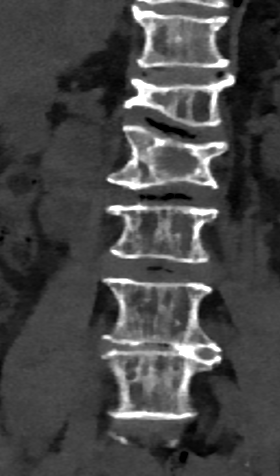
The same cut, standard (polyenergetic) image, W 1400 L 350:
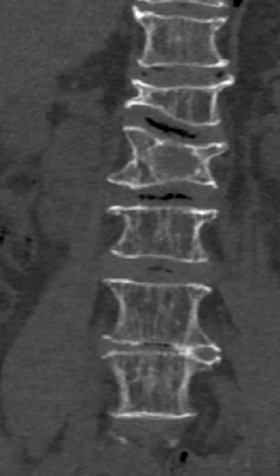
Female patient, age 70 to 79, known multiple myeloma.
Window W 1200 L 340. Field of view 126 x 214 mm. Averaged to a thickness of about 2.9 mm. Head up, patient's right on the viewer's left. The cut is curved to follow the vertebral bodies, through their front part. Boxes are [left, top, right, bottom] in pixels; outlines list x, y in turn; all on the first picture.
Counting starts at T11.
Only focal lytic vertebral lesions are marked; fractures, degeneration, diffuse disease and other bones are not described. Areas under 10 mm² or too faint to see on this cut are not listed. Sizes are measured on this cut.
First image: spine CT, coronal reformat, virtual monoenergetic reconstruction at 40 keV; non-contrast, dual-layer spectral CT.
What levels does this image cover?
Vertebrae in view: T11 to L5.
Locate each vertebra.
T11: [145, 0, 224, 6]
T12: [134, 9, 228, 66]
L1: [125, 76, 233, 125]
L2: [108, 126, 226, 187]
L3: [108, 205, 217, 262]
L4: [104, 279, 219, 353]
L5: [104, 351, 220, 417]
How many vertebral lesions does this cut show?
Eight lytic lesions.
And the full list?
1.2 x 0.8 cm lytic lesion, at [151, 27, 168, 53].
1.1 x 0.6 cm lytic lesion, at [152, 92, 175, 106].
1.4 x 0.8 cm lytic lesion, in 2 parts (size of the first), [192, 91, 209, 120] and [176, 97, 187, 117].
0.9 x 0.5 cm lytic lesion, at [138, 162, 149, 180].
1.9 x 1.3 cm lytic lesion, at [156, 146, 197, 176].
2.2 x 1.4 cm lytic lesion, in 3 parts (size of the first), outline [163, 210, 165, 210, 165, 217, 157, 223, 158, 226, 152, 235, 152, 240, 154, 242, 163, 243, 163, 246, 170, 251, 159, 253, 144, 252, 146, 246, 143, 243, 147, 240, 143, 237, 138, 228, 142, 221, 140, 215, 150, 212, 158, 214], [171, 214, 194, 257] and [123, 244, 131, 250].
2.1 x 1.3 cm lytic lesion, in 2 parts (size of the first), [130, 289, 159, 334] and [162, 287, 189, 335].
1.8 x 1.2 cm lytic lesion, in 3 parts (size of the first), [130, 382, 161, 409], [125, 358, 137, 379] and [154, 356, 165, 370].